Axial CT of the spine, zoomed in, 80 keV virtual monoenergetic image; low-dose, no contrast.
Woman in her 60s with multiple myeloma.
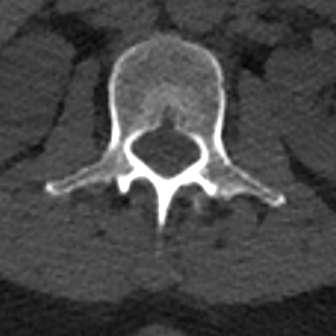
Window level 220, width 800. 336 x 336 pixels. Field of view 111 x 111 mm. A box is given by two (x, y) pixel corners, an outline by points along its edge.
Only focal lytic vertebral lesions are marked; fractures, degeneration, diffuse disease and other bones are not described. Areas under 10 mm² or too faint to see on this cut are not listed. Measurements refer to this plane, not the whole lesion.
Region: lumbar spine.
This is L2.
L2 lies at (47, 35)-(284, 225).
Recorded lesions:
No lytic lesion was outlined on this cut.